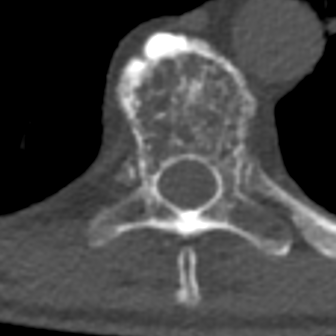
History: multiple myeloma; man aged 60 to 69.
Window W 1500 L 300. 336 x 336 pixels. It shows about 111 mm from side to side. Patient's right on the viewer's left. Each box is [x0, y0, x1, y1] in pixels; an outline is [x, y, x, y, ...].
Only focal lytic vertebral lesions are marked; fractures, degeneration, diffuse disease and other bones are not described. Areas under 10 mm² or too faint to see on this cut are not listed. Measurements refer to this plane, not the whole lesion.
Spine CT, axial close-up, conventional image; low-dose, no contrast.
Region: thoracic spine.
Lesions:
35 by 26 mm focal lytic lesion, in 3 parts (size of the first), outline [167, 60, 173, 63, 176, 84, 170, 89, 167, 108, 155, 112, 153, 120, 165, 120, 174, 125, 189, 114, 191, 107, 196, 107, 216, 113, 221, 121, 209, 127, 205, 118, 199, 118, 189, 128, 193, 137, 190, 141, 184, 141, 176, 133, 169, 133, 169, 154, 155, 165, 149, 142, 155, 133, 142, 126, 139, 117, 142, 100, 137, 89, 149, 83, 157, 72, 164, 71], [210, 89, 229, 107] and [189, 58, 197, 75].
Summary: one focal lytic lesion.